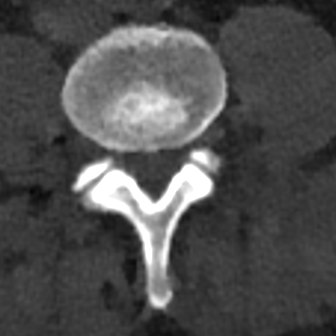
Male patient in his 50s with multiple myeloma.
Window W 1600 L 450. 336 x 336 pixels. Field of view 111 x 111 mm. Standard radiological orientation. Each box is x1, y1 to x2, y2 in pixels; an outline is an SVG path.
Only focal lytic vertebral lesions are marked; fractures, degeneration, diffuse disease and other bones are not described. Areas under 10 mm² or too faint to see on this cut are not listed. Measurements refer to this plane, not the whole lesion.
Axial CT of the spine, zoomed in, 40 keV virtual monoenergetic image; low-dose, no contrast.
The slice lies in the lumbar spine.
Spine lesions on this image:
No lytic lesion is recorded on this cut.